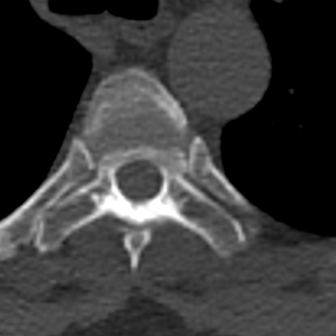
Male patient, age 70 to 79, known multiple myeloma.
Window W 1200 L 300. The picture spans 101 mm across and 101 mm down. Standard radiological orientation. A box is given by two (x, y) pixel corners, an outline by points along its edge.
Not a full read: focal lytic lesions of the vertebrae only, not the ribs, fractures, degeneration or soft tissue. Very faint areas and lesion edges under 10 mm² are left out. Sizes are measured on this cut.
Transverse CT image centered on the spine, 80 keV virtual monoenergetic image; low-dose, no contrast.
Thoracic spine.
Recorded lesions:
No lytic lesion was outlined on this cut.